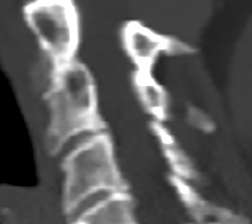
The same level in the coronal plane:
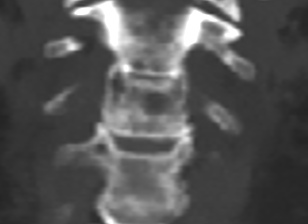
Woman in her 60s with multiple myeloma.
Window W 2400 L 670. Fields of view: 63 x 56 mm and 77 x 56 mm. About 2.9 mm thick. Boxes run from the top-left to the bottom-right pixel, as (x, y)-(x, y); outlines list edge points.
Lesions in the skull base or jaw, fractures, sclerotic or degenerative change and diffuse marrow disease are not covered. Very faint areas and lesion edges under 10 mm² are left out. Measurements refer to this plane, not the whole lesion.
Spine CT, one level in sagittal and coronal reformats, virtual monoenergetic reconstruction at 40 keV; low-dose, no contrast.
The pictures show the cervical spine.
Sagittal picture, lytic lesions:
Focal lytic lesion, 4 mm, at (40, 21)-(54, 35). Focal lytic lesion, 6 mm, at (66, 76)-(80, 98).
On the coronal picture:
6 mm focal lytic lesion, at (113, 74)-(123, 97). Focal lytic lesion, 7 mm, at (144, 94)-(169, 114).
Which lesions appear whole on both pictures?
The lesion at (66, 76)-(80, 98) (sagittal) is the one at (113, 74)-(123, 97) (coronal): 4 mm front to back, 3 mm side to side, 6 mm tall.